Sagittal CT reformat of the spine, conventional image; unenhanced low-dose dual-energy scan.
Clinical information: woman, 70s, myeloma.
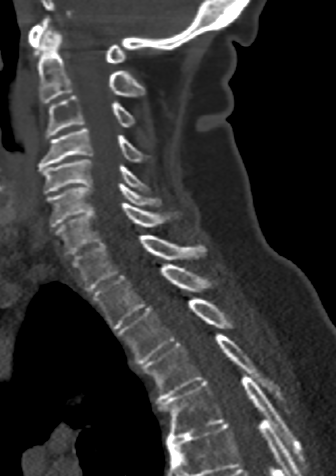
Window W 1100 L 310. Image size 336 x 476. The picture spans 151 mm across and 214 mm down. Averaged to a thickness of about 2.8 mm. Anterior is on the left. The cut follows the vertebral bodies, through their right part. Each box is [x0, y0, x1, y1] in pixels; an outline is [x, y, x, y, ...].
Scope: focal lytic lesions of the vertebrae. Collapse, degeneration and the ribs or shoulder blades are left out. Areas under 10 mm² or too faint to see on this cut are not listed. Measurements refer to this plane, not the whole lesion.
Levels shown: C1 to T7.
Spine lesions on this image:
11 mm osteolytic lesion, outline [70, 102, 74, 102, 76, 105, 77, 110, 75, 115, 68, 119, 58, 121, 56, 119, 56, 108, 67, 106]. 14 mm osteolytic lesion, outline [183, 410, 187, 410, 189, 413, 195, 410, 202, 410, 208, 416, 202, 426, 187, 427, 183, 423, 180, 424, 177, 419].
Total: two osteolytic lesions. The largest measures 14 mm.